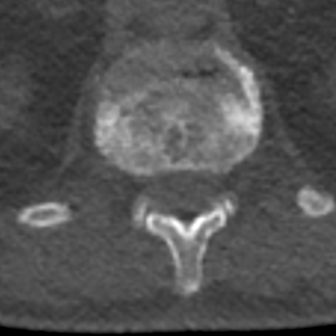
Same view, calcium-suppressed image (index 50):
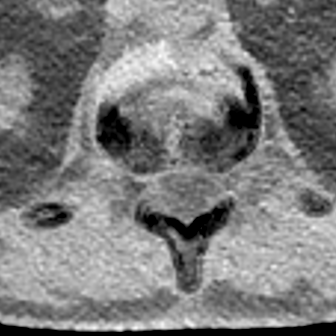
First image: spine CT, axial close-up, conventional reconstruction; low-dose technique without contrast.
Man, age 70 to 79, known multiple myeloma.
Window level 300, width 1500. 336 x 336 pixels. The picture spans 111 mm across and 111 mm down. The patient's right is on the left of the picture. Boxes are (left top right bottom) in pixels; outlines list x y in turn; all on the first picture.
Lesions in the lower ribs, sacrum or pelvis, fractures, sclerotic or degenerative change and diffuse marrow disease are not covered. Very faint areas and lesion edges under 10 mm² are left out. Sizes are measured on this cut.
The slice lies in the thoracic and lumbar spine.
Levels in the slice: T12 and L1.
The vertebra's cross-section is at (96 50 264 293).
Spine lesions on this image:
No lytic lesion is recorded on this cut.